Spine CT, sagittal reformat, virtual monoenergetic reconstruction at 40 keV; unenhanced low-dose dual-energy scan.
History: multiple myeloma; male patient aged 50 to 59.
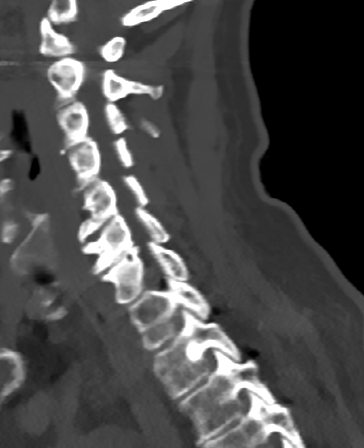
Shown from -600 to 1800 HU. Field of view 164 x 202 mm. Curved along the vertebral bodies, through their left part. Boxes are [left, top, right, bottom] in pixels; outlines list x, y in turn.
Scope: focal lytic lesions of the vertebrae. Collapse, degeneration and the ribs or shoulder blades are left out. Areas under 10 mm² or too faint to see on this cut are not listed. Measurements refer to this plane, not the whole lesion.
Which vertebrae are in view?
The image shows C1 to T4.
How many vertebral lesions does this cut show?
Four focal lytic lesions.
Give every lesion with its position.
- Focal lytic lesion, 4 by 3 mm, at [121, 287, 130, 294].
- Focal lytic lesion, 10 by 7 mm, seen as 2 separate areas, of which the first was measured, [137, 308, 157, 322] and [144, 329, 163, 340].
- Focal lytic lesion, 9 by 6 mm, seen as 2 separate areas, of which the first was measured, [169, 372, 185, 387] and [168, 359, 179, 364].
- Focal lytic lesion, 22 by 13 mm, outline [190, 400, 217, 401, 220, 406, 236, 404, 238, 409, 232, 415, 226, 415, 222, 423, 216, 422, 214, 424, 215, 427, 209, 429, 206, 425, 206, 416, 208, 412, 199, 411, 198, 410, 202, 408, 191, 405].